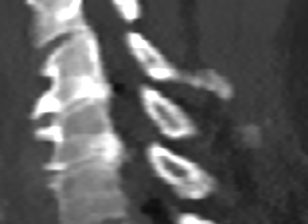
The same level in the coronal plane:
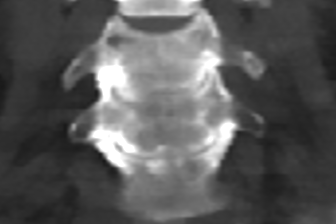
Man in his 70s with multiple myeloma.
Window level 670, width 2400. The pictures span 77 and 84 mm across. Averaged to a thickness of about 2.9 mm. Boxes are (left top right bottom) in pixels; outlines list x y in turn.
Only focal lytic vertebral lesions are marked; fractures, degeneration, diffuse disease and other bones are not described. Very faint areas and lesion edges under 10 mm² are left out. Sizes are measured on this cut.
Spine CT, one level in sagittal and coronal reformats, 40 keV virtual monoenergetic image; non-contrast, dual-layer spectral CT.
Cervical spine.
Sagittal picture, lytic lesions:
No lytic lesion is recorded on this cut.
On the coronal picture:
No lytic lesion is recorded on this cut.